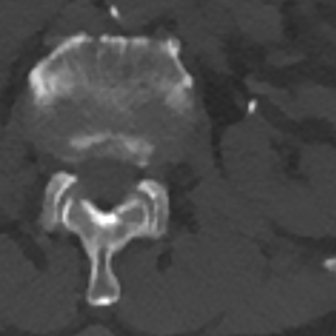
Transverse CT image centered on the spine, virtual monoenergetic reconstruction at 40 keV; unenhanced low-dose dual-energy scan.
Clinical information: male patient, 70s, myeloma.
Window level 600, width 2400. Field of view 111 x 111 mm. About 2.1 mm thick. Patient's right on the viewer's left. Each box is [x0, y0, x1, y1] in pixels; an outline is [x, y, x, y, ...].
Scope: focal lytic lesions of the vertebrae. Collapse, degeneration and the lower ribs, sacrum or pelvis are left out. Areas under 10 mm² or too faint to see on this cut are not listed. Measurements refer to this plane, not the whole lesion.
Region: lumbar spine.
The slice cuts parts of L1 and L2.
Lesions:
No focal lytic lesion is marked on this image.